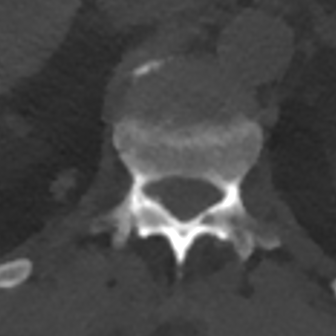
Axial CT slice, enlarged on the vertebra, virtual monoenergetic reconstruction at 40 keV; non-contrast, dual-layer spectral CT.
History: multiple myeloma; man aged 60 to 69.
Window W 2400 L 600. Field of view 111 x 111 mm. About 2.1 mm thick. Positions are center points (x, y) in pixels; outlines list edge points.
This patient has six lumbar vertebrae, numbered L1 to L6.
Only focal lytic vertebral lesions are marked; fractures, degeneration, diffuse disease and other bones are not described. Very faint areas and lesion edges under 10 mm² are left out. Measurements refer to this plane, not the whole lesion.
Region: lumbar spine.
This is L1.
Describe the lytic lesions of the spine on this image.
No lytic lesion was outlined on this cut.